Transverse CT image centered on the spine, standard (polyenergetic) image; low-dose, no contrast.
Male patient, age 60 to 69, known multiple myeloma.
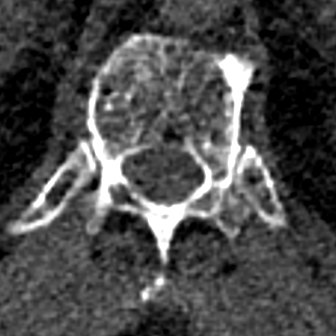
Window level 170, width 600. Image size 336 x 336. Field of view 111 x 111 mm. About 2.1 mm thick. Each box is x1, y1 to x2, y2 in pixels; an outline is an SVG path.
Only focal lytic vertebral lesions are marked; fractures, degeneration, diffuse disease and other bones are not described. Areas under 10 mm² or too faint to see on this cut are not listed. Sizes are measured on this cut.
Thoracic spine.
Lesions:
| Label | Size on this cut | Position |
|---|---|---|
| focal osteolytic lesion | 1.5 x 1.2 cm | outline M99 102L105 110H114L118 107L129 110L130 134L128 136L123 134L119 142H109L99 132L95 121V107Z |
| focal osteolytic lesion | 0.4 x 0.3 cm | x1=166 y1=69 x2=177 y2=77 |
| focal osteolytic lesion | 0.5 x 0.4 cm | x1=211 y1=129 x2=222 y2=142 |